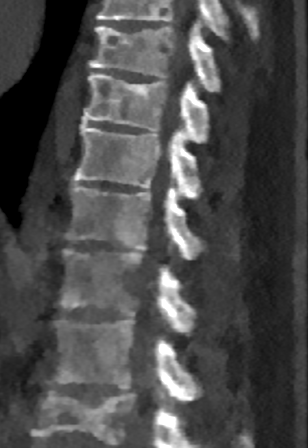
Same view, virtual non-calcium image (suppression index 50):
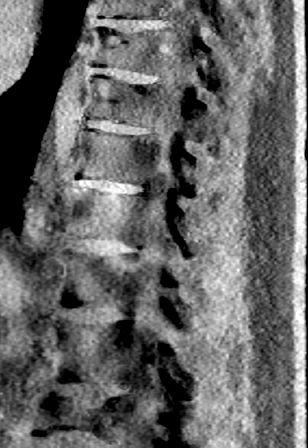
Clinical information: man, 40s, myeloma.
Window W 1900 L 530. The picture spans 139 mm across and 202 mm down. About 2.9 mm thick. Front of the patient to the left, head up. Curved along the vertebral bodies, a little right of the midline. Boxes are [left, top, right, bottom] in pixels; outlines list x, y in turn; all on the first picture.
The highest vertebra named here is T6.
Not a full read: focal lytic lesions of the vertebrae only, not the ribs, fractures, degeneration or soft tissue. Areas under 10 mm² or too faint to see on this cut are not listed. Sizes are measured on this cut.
First image: sagittal reconstruction of a spine CT, monoenergetic 40 keV image; non-contrast, dual-layer spectral CT.
Levels shown: T6 to L2.
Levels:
T6: [240, 7, 258, 35]; T7: [97, 0, 228, 39]; T8: [90, 25, 219, 91]; T9: [83, 75, 208, 142]; T10: [73, 126, 200, 198]; T11: [66, 187, 202, 259]; T12: [61, 250, 195, 331]; L1: [54, 321, 199, 400]; L2: [31, 394, 252, 447]
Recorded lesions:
5 x 4 mm focal lytic lesion, at [108, 36, 117, 44]. Focal lytic lesion, 8 x 5 mm, at [99, 82, 110, 99]. Focal lytic lesion, 9 x 4 mm, at [120, 98, 130, 118]. 11 x 6 mm focal lytic lesion, at [75, 221, 98, 235]. Focal lytic lesion, 12 x 5 mm, at [95, 197, 121, 207]. Focal lytic lesion, 5 x 3 mm, at [57, 353, 63, 363]. Focal lytic lesion, 10 x 6 mm, at [57, 411, 78, 423].
Total: seven focal lytic lesions.